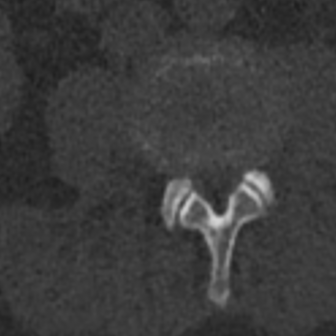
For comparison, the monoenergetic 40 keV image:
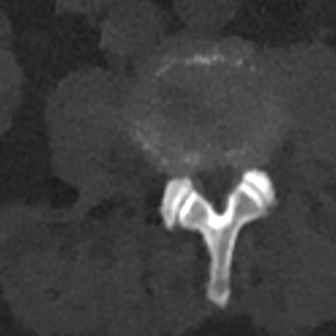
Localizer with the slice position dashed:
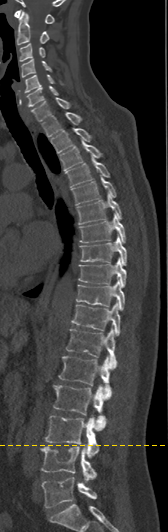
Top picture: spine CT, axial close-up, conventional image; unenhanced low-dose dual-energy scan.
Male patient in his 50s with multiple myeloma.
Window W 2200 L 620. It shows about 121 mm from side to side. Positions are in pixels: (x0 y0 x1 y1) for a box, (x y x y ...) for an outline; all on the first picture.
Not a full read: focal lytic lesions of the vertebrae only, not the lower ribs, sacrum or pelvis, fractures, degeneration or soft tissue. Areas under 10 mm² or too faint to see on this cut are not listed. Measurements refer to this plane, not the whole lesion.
The slice cuts parts of L3 and L4.
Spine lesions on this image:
No focal lytic lesion is marked on this image.